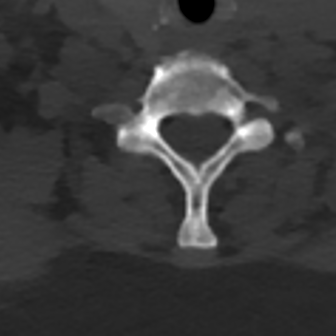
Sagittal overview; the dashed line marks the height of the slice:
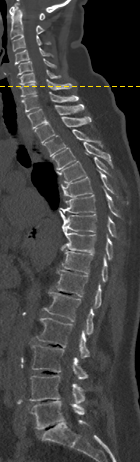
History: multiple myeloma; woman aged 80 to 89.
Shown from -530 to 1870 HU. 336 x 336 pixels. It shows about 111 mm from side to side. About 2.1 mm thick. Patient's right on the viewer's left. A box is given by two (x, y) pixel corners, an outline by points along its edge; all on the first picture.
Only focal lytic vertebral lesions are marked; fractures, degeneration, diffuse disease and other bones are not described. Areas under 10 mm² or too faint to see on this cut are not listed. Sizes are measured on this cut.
Top picture: transverse CT image centered on the spine, 40 keV virtual monoenergetic image; non-contrast, dual-layer spectral CT.
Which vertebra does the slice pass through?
Level: C7.
The vertebra's cross-section is at (93, 59)-(278, 248).
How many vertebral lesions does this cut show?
No focal lytic lesion is marked on this image.